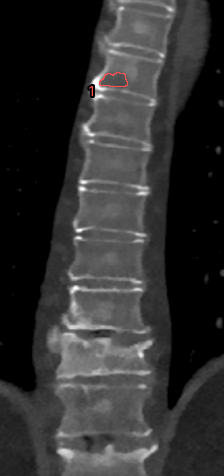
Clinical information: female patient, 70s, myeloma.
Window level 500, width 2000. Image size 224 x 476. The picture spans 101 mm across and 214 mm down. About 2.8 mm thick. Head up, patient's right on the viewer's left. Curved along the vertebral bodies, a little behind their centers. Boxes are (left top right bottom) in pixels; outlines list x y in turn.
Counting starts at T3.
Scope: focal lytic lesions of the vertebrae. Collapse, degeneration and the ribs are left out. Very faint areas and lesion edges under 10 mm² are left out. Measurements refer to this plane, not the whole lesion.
Coronal reconstruction of a spine CT, virtual monoenergetic reconstruction at 40 keV; unenhanced low-dose dual-energy scan.
Levels shown: T3 to L1.
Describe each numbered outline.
1. 1.2 x 0.6 cm lytic lesion, at (100 73 126 85).